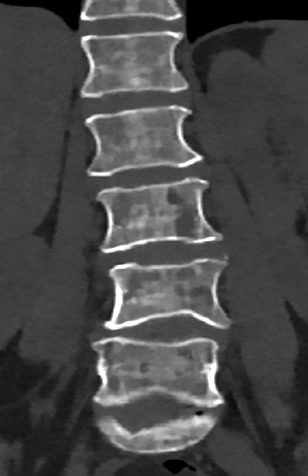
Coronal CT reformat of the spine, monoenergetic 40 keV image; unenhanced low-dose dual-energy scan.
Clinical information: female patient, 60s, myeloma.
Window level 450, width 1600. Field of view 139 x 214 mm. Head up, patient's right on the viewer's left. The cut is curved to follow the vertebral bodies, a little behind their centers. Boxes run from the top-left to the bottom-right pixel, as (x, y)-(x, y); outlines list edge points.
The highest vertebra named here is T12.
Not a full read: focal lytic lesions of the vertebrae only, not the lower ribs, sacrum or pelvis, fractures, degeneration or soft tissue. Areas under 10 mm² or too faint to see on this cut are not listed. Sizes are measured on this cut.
Levels shown: T12 to L5.
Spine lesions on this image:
Focal lytic lesion, 14 by 8 mm, at (112, 195)-(128, 225). Focal lytic lesion, 25 by 11 mm, outline (169, 189) (175, 190) (187, 205) (192, 205) (195, 208) (195, 214) (193, 216) (194, 223) (191, 231) (195, 234) (194, 237) (179, 236) (177, 234) (177, 224) (175, 221) (181, 215) (178, 211) (182, 207) (180, 204) (168, 202). 11 by 7 mm focal lytic lesion, seen as 2 separate areas, of which the first was measured, (190, 287)-(210, 304) and (176, 286)-(184, 296). 10 by 5 mm focal lytic lesion, at (103, 342)-(113, 364). 8 by 6 mm focal lytic lesion, at (107, 376)-(119, 391). Focal lytic lesion, 6 by 4 mm, at (181, 350)-(191, 358). Focal lytic lesion, 7 by 2 mm, at (207, 348)-(212, 362).
In all, seven focal lytic lesions on this image. Largest: 25 by 11 mm.